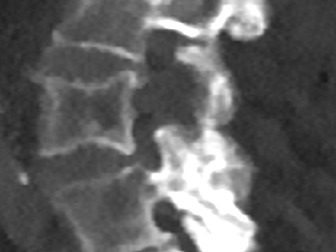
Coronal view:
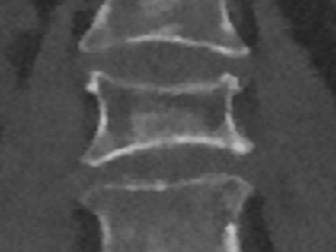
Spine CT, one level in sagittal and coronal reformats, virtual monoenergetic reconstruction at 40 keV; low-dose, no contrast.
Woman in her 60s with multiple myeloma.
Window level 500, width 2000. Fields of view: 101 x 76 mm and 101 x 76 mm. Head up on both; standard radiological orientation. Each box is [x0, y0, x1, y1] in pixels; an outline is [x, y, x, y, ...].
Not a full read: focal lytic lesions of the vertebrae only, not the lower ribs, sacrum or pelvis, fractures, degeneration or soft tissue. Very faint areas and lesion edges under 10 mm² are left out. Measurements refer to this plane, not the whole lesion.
Region: lumbar spine.
The pictures are centered on L4. Neighbors in view: L2, L3 and L5.
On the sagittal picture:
[{"label": "focal osteolytic lesion", "size": "10 by 6 mm", "location": "[89, 99, 116, 129]"},
{"label": "focal osteolytic lesion", "size": "9 by 6 mm", "location": "[101, 197, 125, 218]"}]
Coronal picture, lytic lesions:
[{"label": "focal osteolytic lesion", "size": "partly shown", "location": "outline [117, 0, 138, 1, 133, 10, 124, 8, 119, 14, 121, 28, 115, 32, 110, 20, 114, 10, 121, 7]"},
{"label": "focal osteolytic lesion", "size": "10 by 6 mm", "location": "[204, 97, 224, 129]"}]
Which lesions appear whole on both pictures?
Sagittal [89, 99, 116, 129] matches coronal [204, 97, 224, 129]; AP 8 mm, transverse 6 mm, craniocaudal 10 mm.